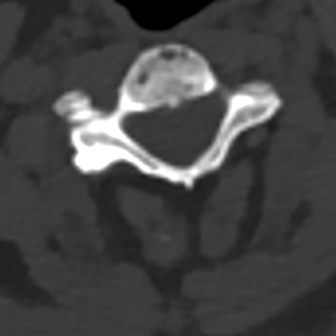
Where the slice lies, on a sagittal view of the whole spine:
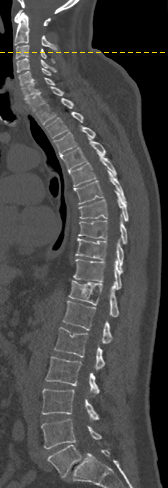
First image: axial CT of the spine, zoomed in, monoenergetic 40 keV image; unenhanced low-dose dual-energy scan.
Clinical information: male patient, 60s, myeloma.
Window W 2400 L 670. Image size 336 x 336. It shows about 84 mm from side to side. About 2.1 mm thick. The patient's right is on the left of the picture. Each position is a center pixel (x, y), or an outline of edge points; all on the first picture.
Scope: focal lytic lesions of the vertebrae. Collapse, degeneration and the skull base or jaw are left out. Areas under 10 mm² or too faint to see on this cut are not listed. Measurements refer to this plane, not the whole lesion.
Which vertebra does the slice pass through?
This is C3.
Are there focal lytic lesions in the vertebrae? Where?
No lytic lesion is recorded on this cut.